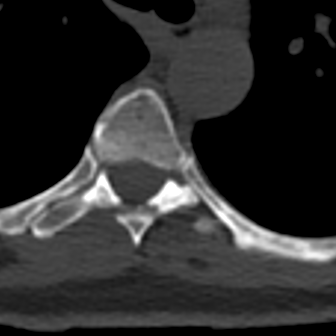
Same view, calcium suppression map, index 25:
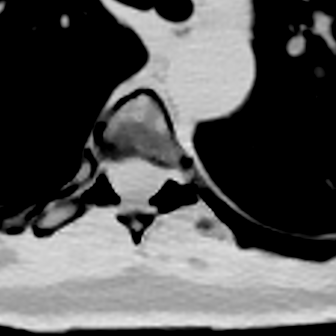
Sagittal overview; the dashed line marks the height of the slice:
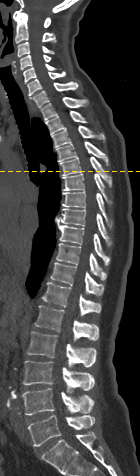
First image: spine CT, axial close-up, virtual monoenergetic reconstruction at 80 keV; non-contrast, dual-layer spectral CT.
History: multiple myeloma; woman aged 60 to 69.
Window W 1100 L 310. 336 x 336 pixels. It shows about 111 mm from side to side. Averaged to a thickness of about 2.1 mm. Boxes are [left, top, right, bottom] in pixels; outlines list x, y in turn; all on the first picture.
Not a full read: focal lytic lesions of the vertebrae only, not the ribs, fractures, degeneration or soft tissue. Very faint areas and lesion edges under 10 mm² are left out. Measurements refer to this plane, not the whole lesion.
Levels in the slice: T5 and T6.
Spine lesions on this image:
No lytic lesion is recorded on this cut.